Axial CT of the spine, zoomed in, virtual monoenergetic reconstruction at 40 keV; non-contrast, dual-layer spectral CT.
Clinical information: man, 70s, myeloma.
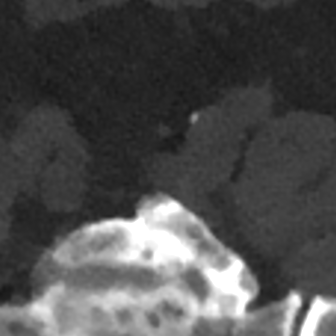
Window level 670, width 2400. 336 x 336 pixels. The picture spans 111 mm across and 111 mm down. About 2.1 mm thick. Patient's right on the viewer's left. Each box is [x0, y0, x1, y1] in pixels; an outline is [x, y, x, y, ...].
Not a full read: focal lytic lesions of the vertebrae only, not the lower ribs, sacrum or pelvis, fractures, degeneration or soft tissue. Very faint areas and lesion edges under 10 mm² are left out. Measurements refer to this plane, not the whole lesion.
Lumbar spine.
The vertebra's cross-section is at [56, 200, 250, 288].
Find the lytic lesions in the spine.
No lytic lesion was outlined on this cut.